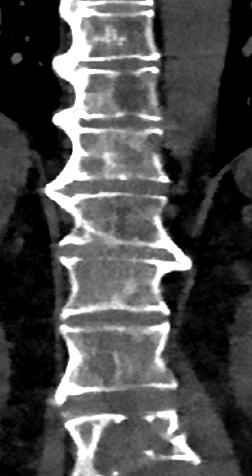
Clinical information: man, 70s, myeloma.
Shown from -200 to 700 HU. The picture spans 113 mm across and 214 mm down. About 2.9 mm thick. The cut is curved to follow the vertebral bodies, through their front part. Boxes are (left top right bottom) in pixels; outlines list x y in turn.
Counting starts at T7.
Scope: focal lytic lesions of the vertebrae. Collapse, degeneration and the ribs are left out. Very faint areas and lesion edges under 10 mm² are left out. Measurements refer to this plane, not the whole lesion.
Coronal CT reformat of the spine, virtual monoenergetic reconstruction at 40 keV; low-dose technique without contrast.
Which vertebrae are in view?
Vertebrae in view: T7 to L2.
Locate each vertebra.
T7: (62 0 152 8); T8: (53 8 158 65); T9: (55 67 161 120); T10: (49 120 167 187); T11: (49 192 187 260); T12: (60 257 189 315); L1: (55 324 177 401); L2: (66 412 199 475)
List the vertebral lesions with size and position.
20 mm focal osteolytic lesion, outline (124 19 140 21 143 25 143 32 135 40 137 42 141 40 145 41 149 49 147 52 148 55 145 55 145 50 138 48 138 44 136 44 133 49 127 46 127 34 118 30 118 25).
19 mm focal osteolytic lesion, outline (125 74 138 77 140 81 138 84 139 87 147 91 145 94 145 103 132 115 121 108 114 99 114 81 119 76).
11 mm focal osteolytic lesion, outline (80 134 99 136 100 138 92 147 97 151 84 151 79 145).
10 mm focal osteolytic lesion, at (83 158 104 172).
9 mm focal osteolytic lesion, at (146 134 158 153).
14 mm focal osteolytic lesion, at (116 205 130 236).
10 mm focal osteolytic lesion, at (131 283 150 296).
7 mm focal osteolytic lesion, at (81 422 91 437).
Partly shown focal osteolytic lesion, outline (127 418 164 422 165 427 159 436 171 444 171 455 155 453 151 448 146 448 141 451 140 457 120 469 112 467 106 475 100 473 94 467 94 455 103 430 110 421 119 423).